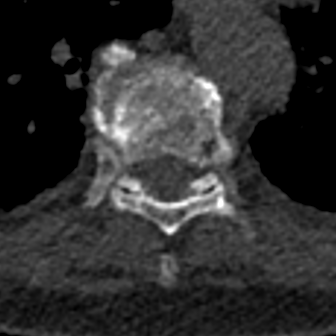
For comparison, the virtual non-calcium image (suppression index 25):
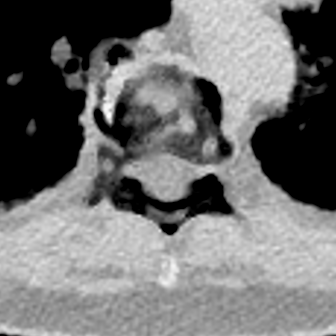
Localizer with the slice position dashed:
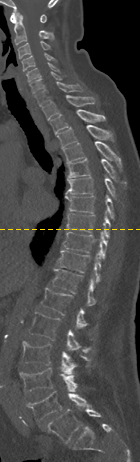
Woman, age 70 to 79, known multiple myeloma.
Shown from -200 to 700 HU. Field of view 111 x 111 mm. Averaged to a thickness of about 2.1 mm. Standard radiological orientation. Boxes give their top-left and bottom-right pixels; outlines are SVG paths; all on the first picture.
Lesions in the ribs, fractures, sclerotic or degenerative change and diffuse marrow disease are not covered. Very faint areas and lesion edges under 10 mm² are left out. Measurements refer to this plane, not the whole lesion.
First image: axial CT slice, enlarged on the vertebra, conventional image; low-dose, no contrast.
The slice cuts parts of T7, T8 and T9.
The vertebra's cross-section is at x1=94 y1=47 x2=228 y2=233.
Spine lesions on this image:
Focal lytic lesion, 0.7 x 0.4 cm, at x1=203 y1=138 x2=216 y2=155.
In all, one focal lytic lesion on this image.